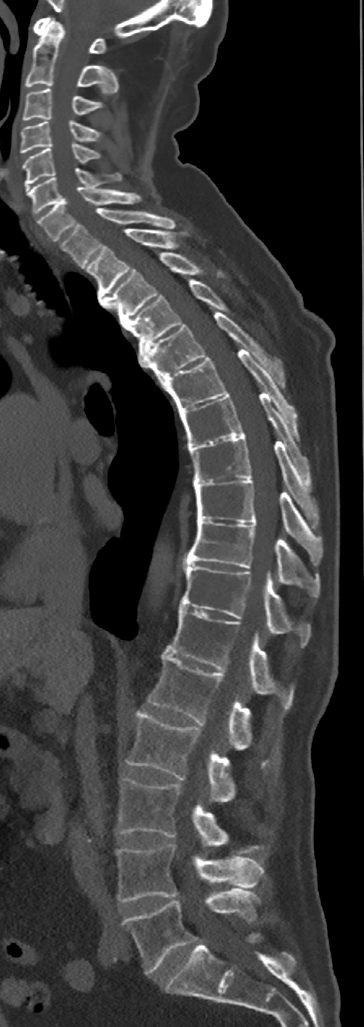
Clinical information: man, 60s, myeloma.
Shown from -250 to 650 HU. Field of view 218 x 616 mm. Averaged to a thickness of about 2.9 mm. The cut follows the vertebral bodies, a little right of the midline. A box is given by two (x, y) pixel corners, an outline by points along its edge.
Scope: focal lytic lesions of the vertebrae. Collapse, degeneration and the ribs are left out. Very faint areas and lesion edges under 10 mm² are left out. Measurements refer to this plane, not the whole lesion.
Sagittal CT reformat of the spine, virtual monoenergetic reconstruction at 80 keV; low-dose, no contrast.
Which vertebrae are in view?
Vertebrae in view: C1 to L5.
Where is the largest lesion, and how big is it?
37 x 26 mm osteolytic lesion, outline (168, 662) (175, 664) (179, 669) (214, 679) (214, 688) (209, 694) (211, 698) (206, 700) (201, 710) (196, 707) (179, 707) (172, 694) (168, 702) (157, 701) (158, 690) (165, 684).
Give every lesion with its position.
7 x 6 mm osteolytic lesion, at (31, 166)-(42, 175).
5 x 3 mm osteolytic lesion, at (49, 191)-(55, 198).
27 x 20 mm osteolytic lesion, in 2 parts (size of the first), outline (215, 403) (220, 406) (222, 411) (221, 418) (229, 429) (226, 434) (199, 441) (194, 437) (189, 428) (187, 421) (188, 414) and outline (227, 442) (230, 442) (234, 450) (230, 464) (235, 466) (235, 469) (232, 470) (229, 465) (226, 467) (226, 470) (233, 475) (221, 474) (210, 477) (203, 473) (201, 471) (201, 452) (205, 448) (216, 447) (226, 444).
28 x 19 mm osteolytic lesion, outline (224, 485) (243, 487) (242, 512) (238, 516) (211, 515) (202, 503) (203, 487).
20 x 9 mm osteolytic lesion, outline (215, 527) (229, 527) (237, 529) (235, 542) (229, 542) (225, 539) (215, 540) (207, 538) (205, 536) (205, 533) (212, 531).
33 x 22 mm osteolytic lesion, outline (198, 571) (235, 575) (238, 578) (240, 582) (238, 587) (230, 593) (232, 600) (229, 603) (229, 608) (196, 604) (189, 599) (191, 583) (199, 575).
34 x 23 mm osteolytic lesion, outline (186, 616) (194, 616) (205, 621) (232, 626) (227, 627) (224, 631) (225, 637) (217, 637) (208, 641) (211, 644) (211, 655) (194, 654) (186, 650) (179, 642).
37 x 26 mm osteolytic lesion, outline (168, 662) (175, 664) (179, 669) (214, 679) (214, 688) (209, 694) (211, 698) (206, 700) (201, 710) (196, 707) (179, 707) (172, 694) (168, 702) (157, 701) (158, 690) (165, 684).